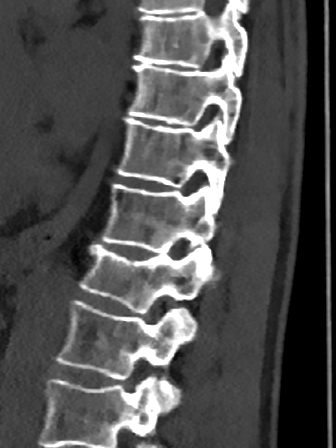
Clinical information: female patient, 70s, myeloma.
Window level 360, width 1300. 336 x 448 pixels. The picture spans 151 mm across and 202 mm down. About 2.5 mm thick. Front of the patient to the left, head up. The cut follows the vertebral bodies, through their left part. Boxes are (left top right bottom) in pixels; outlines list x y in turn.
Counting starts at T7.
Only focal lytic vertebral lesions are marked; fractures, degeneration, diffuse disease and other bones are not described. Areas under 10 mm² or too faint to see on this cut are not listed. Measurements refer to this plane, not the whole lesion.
Sagittal reconstruction of a spine CT, monoenergetic 40 keV image; low-dose, no contrast.
Levels shown: T7 to L2.
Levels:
T7: (139 0 248 13); T8: (135 0 246 75); T9: (130 58 241 142); T10: (118 119 230 211); T11: (103 185 215 264); T12: (81 245 216 312); L1: (57 301 197 409); L2: (39 377 160 447)
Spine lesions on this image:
[{"label": "focal lytic lesion", "size": "6 x 3 mm", "location": "(151 92 157 105)"},
{"label": "focal lytic lesion", "size": "10 x 4 mm", "location": "(179 134 187 155)"},
{"label": "focal lytic lesion", "size": "15 x 8 mm", "location": "(115 190 133 222)"},
{"label": "focal lytic lesion", "size": "17 x 8 mm", "location": "(79 321 97 356)"},
{"label": "focal lytic lesion", "size": "7 x 3 mm", "location": "(57 413 64 428)"}]